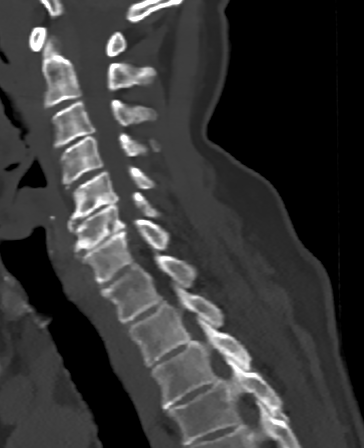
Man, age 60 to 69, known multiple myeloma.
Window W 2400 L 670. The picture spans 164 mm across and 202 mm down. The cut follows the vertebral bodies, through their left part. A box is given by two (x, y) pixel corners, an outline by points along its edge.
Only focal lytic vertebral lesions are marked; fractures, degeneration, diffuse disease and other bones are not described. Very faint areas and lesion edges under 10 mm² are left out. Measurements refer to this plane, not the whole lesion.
Spine CT, sagittal reformat, monoenergetic 40 keV image; unenhanced low-dose dual-energy scan.
Levels shown: C1 to T5.
Levels:
C1: (29, 27)-(126, 56)
C2: (42, 47)-(155, 104)
C3: (53, 100)-(155, 146)
C4: (61, 134)-(157, 183)
C5: (70, 167)-(151, 221)
C6: (68, 193)-(157, 251)
C7: (82, 219)-(168, 283)
T1: (101, 255)-(195, 321)
T2: (129, 287)-(223, 365)
T3: (152, 322)-(250, 408)
T4: (169, 359)-(284, 444)
T5: (192, 403)-(301, 447)
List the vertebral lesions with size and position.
6 mm focal osteolytic lesion, at (96, 260)-(109, 270).
In all, one focal osteolytic lesion on this image.